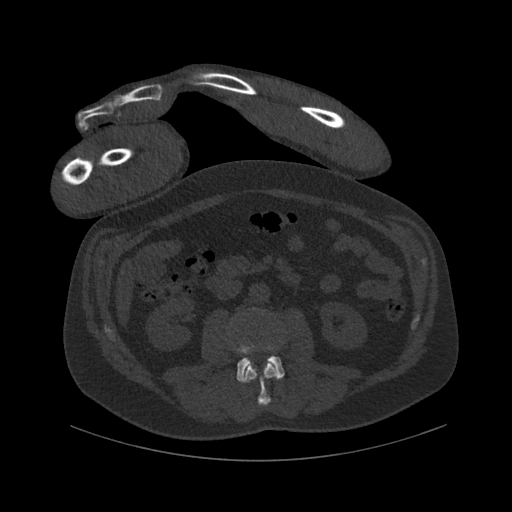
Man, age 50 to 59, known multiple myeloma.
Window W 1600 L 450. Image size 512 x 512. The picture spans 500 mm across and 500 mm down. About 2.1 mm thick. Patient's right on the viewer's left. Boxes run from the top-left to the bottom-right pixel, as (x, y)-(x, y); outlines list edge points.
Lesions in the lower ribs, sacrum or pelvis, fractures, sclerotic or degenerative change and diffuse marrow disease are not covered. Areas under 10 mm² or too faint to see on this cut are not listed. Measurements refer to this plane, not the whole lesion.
Transverse CT image of the body, standard (polyenergetic) image; low-dose technique without contrast.
The slice lies in the lumbar spine.
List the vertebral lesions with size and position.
No lytic lesion was outlined on this cut.